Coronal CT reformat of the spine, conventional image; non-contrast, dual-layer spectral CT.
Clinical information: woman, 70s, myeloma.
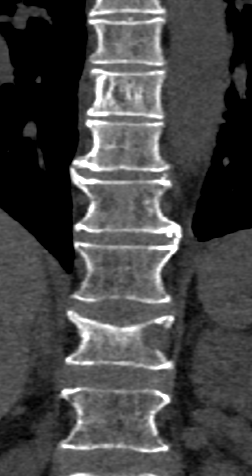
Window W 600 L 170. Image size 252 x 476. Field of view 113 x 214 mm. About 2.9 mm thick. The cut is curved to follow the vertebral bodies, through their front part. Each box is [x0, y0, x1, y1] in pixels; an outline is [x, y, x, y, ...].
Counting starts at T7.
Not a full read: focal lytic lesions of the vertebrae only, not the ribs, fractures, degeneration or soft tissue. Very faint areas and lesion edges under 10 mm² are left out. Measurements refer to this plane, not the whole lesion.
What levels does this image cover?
Vertebrae in view: T7 to L3.
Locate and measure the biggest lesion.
Focal lytic lesion, 16 x 6 mm, at [133, 194, 146, 227]; mean about 60 HU.
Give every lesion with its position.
- Focal lytic lesion, 8 x 6 mm, at [105, 26, 119, 42].
- Focal lytic lesion, 6 x 3 mm, at [131, 42, 140, 53].
- Focal lytic lesion, 7 x 4 mm, at [113, 88, 123, 102].
- Focal lytic lesion, 5 x 4 mm, at [137, 158, 147, 166].
- Focal lytic lesion, 12 x 8 mm, at [94, 187, 115, 210]; mean about 60 HU.
- Focal lytic lesion, 16 x 6 mm, at [133, 194, 146, 227]; mean about 60 HU.
- Focal lytic lesion, 6 x 4 mm, seen as 4 separate areas, of which the first was measured, [103, 278, 112, 289], [124, 271, 134, 283], [90, 275, 99, 284] and [102, 262, 114, 267].
- Focal lytic lesion, 12 x 9 mm, at [142, 324, 162, 348]; mean about 60 HU.